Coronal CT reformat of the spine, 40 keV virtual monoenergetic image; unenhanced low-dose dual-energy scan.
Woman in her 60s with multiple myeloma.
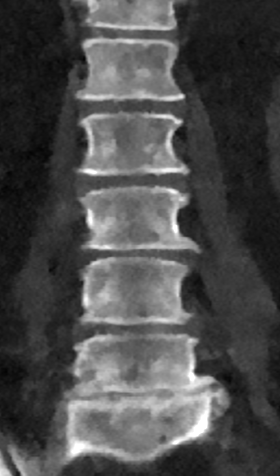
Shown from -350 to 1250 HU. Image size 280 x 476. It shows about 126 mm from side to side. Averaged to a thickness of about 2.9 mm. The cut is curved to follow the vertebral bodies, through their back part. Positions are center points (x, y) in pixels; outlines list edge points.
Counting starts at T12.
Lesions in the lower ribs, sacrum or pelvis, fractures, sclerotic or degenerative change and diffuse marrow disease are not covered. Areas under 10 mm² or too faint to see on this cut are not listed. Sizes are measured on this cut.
Vertebrae in view: T12 to L5.
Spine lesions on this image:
Osteolytic lesion, 5 x 3 mm, seen as 2 separate areas, of which the first was measured, center (161, 137) and center (158, 123).
Summary: one osteolytic lesion.